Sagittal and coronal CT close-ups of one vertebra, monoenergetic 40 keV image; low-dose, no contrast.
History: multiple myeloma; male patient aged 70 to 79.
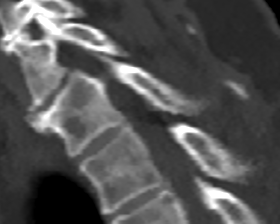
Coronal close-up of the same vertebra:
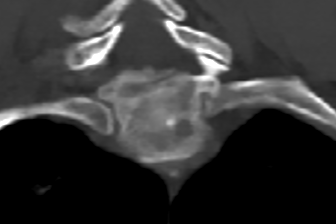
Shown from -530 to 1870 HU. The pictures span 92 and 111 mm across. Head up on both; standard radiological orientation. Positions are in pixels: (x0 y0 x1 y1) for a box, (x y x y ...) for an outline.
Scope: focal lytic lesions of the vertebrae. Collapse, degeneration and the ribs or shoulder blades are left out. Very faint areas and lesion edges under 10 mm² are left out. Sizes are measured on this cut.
Cervical and thoracic spine.
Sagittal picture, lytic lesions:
8 x 6 mm osteolytic lesion, at (64 116 85 137).
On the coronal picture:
7 x 6 mm osteolytic lesion, at (175 119 192 138).
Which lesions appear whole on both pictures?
The lesion at (64 116 85 137) (sagittal) is the one at (175 119 192 138) (coronal).